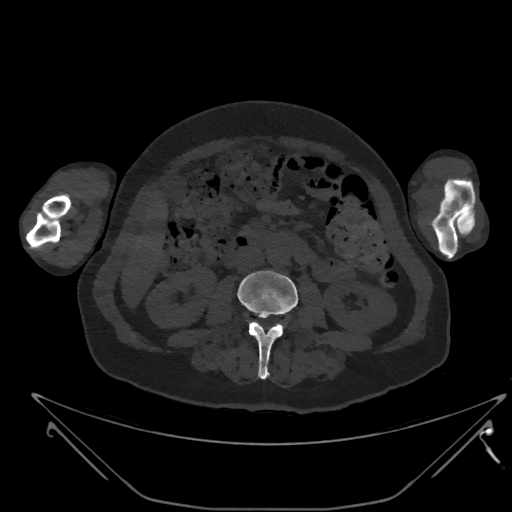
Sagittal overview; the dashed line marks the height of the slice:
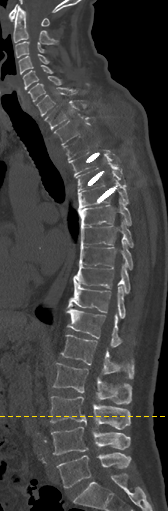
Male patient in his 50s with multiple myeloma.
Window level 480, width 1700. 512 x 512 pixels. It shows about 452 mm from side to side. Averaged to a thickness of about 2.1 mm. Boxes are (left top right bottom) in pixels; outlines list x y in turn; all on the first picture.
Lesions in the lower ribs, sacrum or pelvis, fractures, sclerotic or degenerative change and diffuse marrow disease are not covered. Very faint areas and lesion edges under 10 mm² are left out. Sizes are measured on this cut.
Top picture: CT, axial slice, full field of view, 40 keV virtual monoenergetic image; unenhanced low-dose dual-energy scan.
This is L3.
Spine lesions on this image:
No focal lytic lesion is marked on this image.